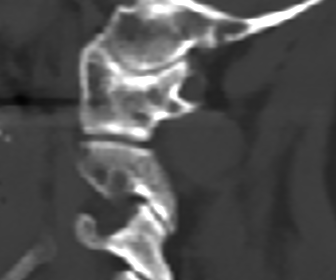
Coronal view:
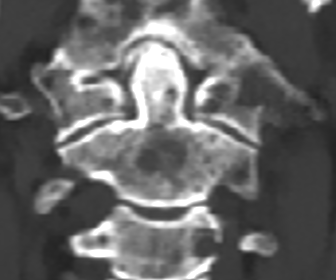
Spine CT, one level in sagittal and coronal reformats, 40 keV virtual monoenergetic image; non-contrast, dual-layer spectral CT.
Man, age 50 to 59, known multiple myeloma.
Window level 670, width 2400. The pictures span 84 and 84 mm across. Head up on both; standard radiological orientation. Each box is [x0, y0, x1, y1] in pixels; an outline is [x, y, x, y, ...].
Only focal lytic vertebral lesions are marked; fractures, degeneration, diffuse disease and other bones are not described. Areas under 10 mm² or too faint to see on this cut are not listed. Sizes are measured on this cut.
Cervical spine.
The pictures are centered on C2. Also in view: C1 and C3.
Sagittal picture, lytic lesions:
- 7 x 4 mm focal lytic lesion, at [84, 163, 106, 181].
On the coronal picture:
- 13 x 8 mm focal lytic lesion, at [136, 140, 186, 174].
- 8 x 5 mm focal lytic lesion, at [219, 164, 249, 182].
- 8 x 7 mm focal lytic lesion, at [195, 228, 221, 258].
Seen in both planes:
Sagittal [84, 163, 106, 181] matches coronal [219, 164, 249, 182]; AP 6 mm, transverse 8 mm, craniocaudal 5 mm.